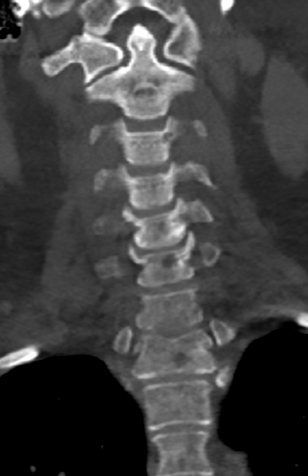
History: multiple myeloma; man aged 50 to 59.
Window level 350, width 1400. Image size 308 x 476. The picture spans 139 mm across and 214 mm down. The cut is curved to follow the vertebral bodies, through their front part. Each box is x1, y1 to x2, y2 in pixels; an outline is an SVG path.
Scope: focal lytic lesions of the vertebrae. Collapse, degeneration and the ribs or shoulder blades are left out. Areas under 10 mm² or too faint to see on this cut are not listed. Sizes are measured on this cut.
Coronal reconstruction of a spine CT, standard (polyenergetic) image; non-contrast, dual-layer spectral CT.
Vertebrae in view: C1 to T3.
Spine lesions on this image:
[{"label": "lytic lesion", "size": "9 x 6 mm", "location": "x1=153 y1=221 x2=165 y2=239"},
{"label": "lytic lesion", "size": "5 x 4 mm", "location": "x1=163 y1=259 x2=171 y2=267"},
{"label": "lytic lesion", "size": "7 x 6 mm", "location": "x1=173 y1=353 x2=187 y2=365"},
{"label": "lytic lesion", "size": "5 x 4 mm", "location": "x1=177 y1=459 x2=185 y2=468"}]